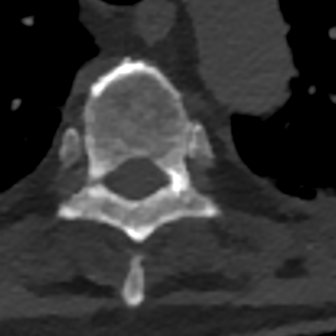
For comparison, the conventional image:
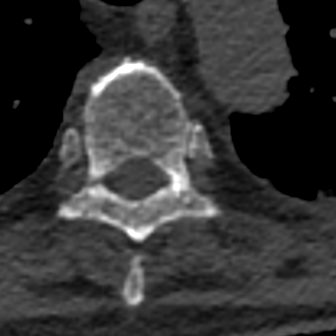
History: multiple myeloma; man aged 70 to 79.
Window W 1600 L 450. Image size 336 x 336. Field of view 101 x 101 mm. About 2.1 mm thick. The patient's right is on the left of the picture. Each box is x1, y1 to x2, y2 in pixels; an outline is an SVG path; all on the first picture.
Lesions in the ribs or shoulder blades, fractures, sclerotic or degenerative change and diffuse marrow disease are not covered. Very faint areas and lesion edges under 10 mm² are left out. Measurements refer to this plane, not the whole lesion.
First image: axial CT slice, enlarged on the vertebra, monoenergetic 40 keV image; low-dose technique without contrast.
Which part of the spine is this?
The slice lies in the thoracic spine.
Vertebra: x1=59 y1=60 x2=218 y2=240.
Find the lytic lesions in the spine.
No lytic lesion is recorded on this cut.